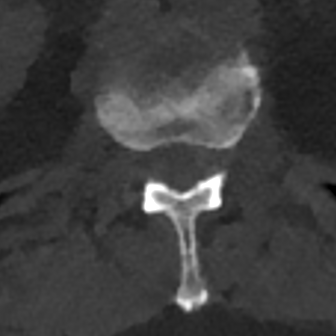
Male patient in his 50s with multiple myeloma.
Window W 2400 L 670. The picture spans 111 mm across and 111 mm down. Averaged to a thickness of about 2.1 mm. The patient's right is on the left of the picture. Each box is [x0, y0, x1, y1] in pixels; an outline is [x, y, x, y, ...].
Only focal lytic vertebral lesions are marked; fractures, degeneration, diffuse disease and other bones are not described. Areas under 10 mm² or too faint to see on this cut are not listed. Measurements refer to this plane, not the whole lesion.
Axial CT of the spine, zoomed in, monoenergetic 40 keV image; unenhanced low-dose dual-energy scan.
Lumbar spine.
This is L1.
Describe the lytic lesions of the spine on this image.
Focal osteolytic lesion, 13 x 4 mm, at [157, 121, 194, 135]. Focal osteolytic lesion, 7 x 2 mm, at [244, 92, 250, 113].
Total: two focal osteolytic lesions. The largest measures 13 x 4 mm.